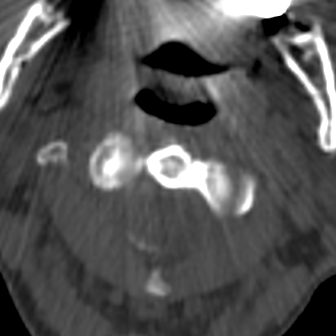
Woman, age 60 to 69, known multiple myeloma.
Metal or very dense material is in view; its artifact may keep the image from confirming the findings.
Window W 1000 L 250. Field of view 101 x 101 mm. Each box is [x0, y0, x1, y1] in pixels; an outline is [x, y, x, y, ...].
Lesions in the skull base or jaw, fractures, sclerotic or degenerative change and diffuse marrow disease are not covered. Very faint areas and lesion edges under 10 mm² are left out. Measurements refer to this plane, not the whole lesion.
Axial CT slice, enlarged on the vertebra, conventional image; non-contrast, dual-layer spectral CT.
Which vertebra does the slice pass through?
Levels in the slice: C1 and C2.
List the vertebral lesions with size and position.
No lytic lesion is recorded on this cut.